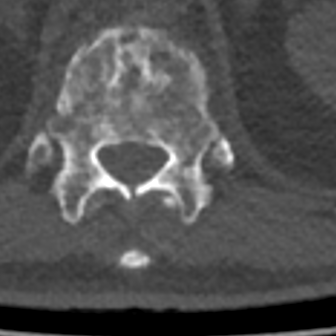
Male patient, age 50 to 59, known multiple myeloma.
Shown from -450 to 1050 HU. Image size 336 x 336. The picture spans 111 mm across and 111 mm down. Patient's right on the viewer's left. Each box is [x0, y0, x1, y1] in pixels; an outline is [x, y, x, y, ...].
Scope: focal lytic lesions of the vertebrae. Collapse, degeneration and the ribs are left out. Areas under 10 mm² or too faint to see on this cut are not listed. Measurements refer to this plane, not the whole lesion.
Transverse CT image centered on the spine, standard (polyenergetic) image; unenhanced low-dose dual-energy scan.
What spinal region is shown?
The slice lies in the thoracic spine.
Vertebra: [46, 26, 218, 223].
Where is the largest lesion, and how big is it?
28 x 16 mm focal lytic lesion, outline [154, 52, 168, 52, 173, 60, 183, 61, 186, 65, 186, 82, 179, 88, 192, 94, 187, 100, 199, 115, 190, 118, 189, 121, 191, 123, 196, 121, 196, 124, 187, 129, 181, 119, 174, 115, 156, 117, 153, 114, 153, 105, 147, 96, 159, 95, 173, 81, 173, 77, 161, 65, 150, 59].
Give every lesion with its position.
14 x 12 mm focal lytic lesion, in 3 parts (size of the first), outline [78, 102, 84, 104, 85, 107, 78, 114, 71, 115, 76, 124, 91, 125, 93, 143, 79, 140, 75, 129, 66, 132, 55, 131, 58, 119, 71, 115], [82, 52, 100, 83] and [84, 92, 99, 100].
6 x 3 mm focal lytic lesion, at [121, 32, 137, 42].
28 x 16 mm focal lytic lesion, outline [154, 52, 168, 52, 173, 60, 183, 61, 186, 65, 186, 82, 179, 88, 192, 94, 187, 100, 199, 115, 190, 118, 189, 121, 191, 123, 196, 121, 196, 124, 187, 129, 181, 119, 174, 115, 156, 117, 153, 114, 153, 105, 147, 96, 159, 95, 173, 81, 173, 77, 161, 65, 150, 59].